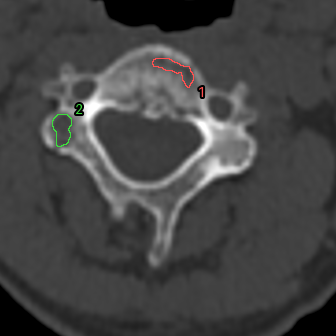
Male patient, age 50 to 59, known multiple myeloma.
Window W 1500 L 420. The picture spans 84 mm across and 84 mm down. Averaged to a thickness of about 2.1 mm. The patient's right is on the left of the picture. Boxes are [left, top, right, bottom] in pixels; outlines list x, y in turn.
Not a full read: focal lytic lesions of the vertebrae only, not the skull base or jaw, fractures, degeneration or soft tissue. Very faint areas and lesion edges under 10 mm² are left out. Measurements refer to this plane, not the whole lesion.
Axial CT slice, enlarged on the vertebra, conventional image; low-dose technique without contrast.
Region: cervical spine.
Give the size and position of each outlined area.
1. Focal osteolytic lesion, 11 x 4 mm, outline [156, 59, 168, 59, 188, 67, 192, 75, 188, 86, 181, 71, 154, 65].
2. 8 x 4 mm focal osteolytic lesion, outline [58, 115, 66, 115, 70, 119, 67, 128, 69, 136, 60, 145, 57, 144, 57, 131, 53, 125].